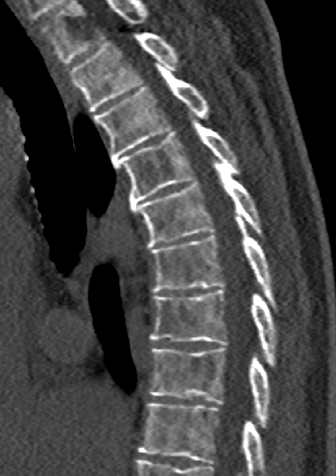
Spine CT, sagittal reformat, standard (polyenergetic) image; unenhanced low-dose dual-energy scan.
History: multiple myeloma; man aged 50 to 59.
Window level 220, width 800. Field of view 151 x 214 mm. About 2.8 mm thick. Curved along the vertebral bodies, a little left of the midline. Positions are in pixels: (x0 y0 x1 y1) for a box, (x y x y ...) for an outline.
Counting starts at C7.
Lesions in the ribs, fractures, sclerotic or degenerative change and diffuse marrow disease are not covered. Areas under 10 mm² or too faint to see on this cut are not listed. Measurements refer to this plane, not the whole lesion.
Vertebrae in view: C7 to T10.
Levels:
C7: (23 0 65 19)
T1: (43 0 146 63)
T2: (70 34 178 110)
T3: (95 67 207 161)
T4: (115 121 238 208)
T5: (134 162 260 245)
T6: (152 217 274 304)
T7: (150 291 276 363)
T8: (150 348 268 424)
T9: (138 404 265 475)
T10: (136 460 211 475)
Recorded lesions:
Lytic lesion, 17 mm, at (66 16 98 40). Lytic lesion, 6 mm, at (126 12 139 19). 5 mm lytic lesion, at (113 119 120 130). 17 mm lytic lesion, seen as 2 separate areas, of which the first was measured, (132 157 157 194) and (156 150 172 178). Lytic lesion, 7 mm, at (152 217 166 230). Lytic lesion, 9 mm, at (177 257 190 274). Lytic lesion, 7 mm, at (195 258 209 269). 14 mm lytic lesion, at (160 301 176 332). Lytic lesion, 9 mm, at (179 302 188 320). 10 mm lytic lesion, seen as 2 separate areas, of which the first was measured, (204 356 215 378) and (192 358 200 369).
Summary: ten lytic lesions.